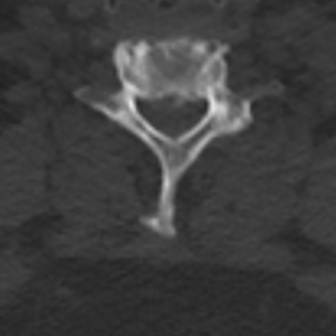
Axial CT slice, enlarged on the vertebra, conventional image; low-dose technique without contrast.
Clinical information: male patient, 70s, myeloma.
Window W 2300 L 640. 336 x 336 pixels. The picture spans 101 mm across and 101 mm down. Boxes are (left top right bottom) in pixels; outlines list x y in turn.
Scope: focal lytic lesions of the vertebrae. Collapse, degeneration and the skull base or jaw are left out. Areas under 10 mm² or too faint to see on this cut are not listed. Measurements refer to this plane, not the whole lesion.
Cervical spine.
The vertebra's cross-section is at (74 46 281 234).
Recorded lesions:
No focal lytic lesion is marked on this image.